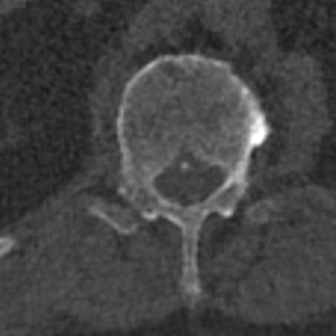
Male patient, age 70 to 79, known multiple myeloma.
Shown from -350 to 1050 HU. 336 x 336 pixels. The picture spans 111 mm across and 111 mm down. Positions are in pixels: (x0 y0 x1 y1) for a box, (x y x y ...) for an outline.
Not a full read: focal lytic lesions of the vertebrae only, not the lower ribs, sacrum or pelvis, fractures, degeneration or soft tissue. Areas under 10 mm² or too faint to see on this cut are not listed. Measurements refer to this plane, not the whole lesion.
Transverse CT image centered on the spine, conventional reconstruction; low-dose technique without contrast.
Lumbar spine.
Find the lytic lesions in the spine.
[{"label": "lytic lesion", "size": "8 x 4 mm", "location": "(162 64 184 75)"}]